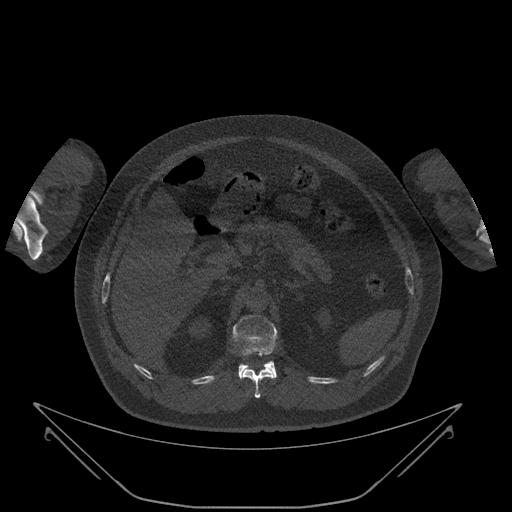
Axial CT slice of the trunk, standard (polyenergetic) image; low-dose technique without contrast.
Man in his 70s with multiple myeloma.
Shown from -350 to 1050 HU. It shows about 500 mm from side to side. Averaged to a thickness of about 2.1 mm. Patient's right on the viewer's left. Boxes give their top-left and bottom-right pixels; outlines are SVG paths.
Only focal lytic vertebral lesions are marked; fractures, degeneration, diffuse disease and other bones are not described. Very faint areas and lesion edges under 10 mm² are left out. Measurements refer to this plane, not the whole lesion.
Thoracic and lumbar spine.
Levels in the slice: T12 and L1.
L1 lies at x1=233 y1=315 x2=276 y2=377.
Recorded lesions:
No lytic lesion was outlined on this cut.